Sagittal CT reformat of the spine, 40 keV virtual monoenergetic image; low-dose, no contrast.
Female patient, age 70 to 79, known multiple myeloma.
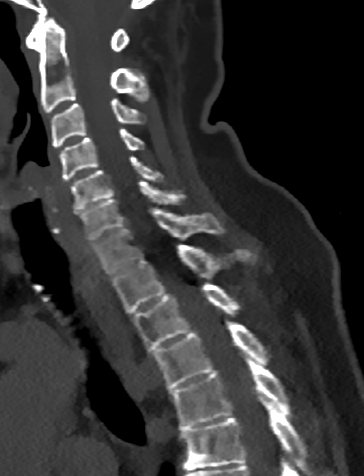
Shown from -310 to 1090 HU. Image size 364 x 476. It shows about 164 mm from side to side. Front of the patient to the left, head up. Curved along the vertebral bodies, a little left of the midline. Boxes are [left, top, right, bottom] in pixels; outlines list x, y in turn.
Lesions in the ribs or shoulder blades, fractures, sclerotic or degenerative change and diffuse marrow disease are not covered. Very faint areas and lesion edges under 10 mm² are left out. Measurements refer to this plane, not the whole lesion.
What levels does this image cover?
The image shows C1 to T6.
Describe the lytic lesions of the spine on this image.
Lytic lesion, 13 x 9 mm, at [46, 60, 66, 84].
Lytic lesion, 7 x 4 mm, at [121, 289, 133, 299].
Lytic lesion, 12 x 4 mm, at [140, 317, 156, 339].
Lytic lesion, 10 x 5 mm, at [170, 359, 182, 379].
Lytic lesion, 8 x 3 mm, at [209, 436, 216, 453].